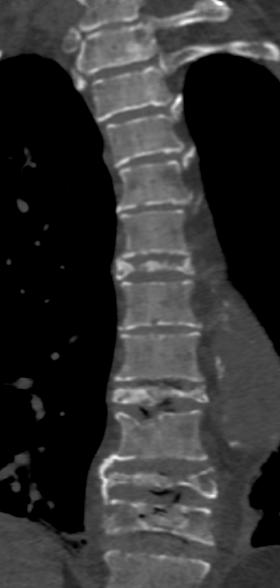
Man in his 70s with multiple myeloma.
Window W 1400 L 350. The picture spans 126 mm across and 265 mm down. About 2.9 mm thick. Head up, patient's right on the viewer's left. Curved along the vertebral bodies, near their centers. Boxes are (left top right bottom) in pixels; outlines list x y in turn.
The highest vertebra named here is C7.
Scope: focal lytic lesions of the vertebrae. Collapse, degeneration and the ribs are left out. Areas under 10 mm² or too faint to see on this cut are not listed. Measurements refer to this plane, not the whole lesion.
Coronal reconstruction of a spine CT, conventional reconstruction; low-dose technique without contrast.
Levels shown: C7 to L1.
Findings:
6 x 5 mm lytic lesion, at (134 30 145 40). Lytic lesion, 6 x 4 mm, at (127 178 139 190). Lytic lesion, 9 x 6 mm, at (159 167 178 181). 6 x 4 mm lytic lesion, at (129 226 137 238). Lytic lesion, 8 x 5 mm, at (199 472 213 488). Lytic lesion, 6 x 3 mm, at (121 513 132 522). 10 x 8 mm lytic lesion, at (184 512 206 529). Lytic lesion, partly shown, at (168 577 196 587).
Total: eight lytic lesions.